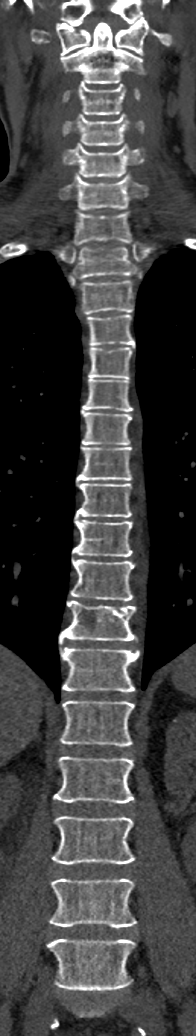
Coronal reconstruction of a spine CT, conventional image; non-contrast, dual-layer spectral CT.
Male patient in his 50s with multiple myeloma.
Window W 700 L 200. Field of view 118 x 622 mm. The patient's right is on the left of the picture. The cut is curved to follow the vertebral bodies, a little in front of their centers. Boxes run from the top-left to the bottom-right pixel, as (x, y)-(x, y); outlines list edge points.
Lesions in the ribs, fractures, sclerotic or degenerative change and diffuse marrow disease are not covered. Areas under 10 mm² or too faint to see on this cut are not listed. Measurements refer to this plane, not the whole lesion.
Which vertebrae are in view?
Levels shown: C1 to L5.
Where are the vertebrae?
C1: (31, 18)-(171, 54)
C2: (60, 24)-(143, 83)
C3: (64, 82)-(139, 114)
C4: (64, 115)-(143, 145)
C5: (62, 144)-(143, 177)
C6: (59, 174)-(148, 209)
C7: (73, 213)-(131, 244)
T1: (73, 247)-(136, 278)
T2: (81, 281)-(134, 313)
T3: (87, 315)-(134, 345)
T4: (88, 347)-(131, 378)
T5: (84, 379)-(132, 411)
T6: (82, 412)-(131, 444)
T7: (77, 448)-(131, 479)
T8: (76, 484)-(131, 517)
T9: (73, 520)-(131, 555)
T10: (70, 561)-(134, 599)
T11: (59, 601)-(136, 641)
T12: (61, 648)-(139, 691)
L1: (61, 701)-(134, 746)
L2: (53, 757)-(133, 802)
L3: (52, 816)-(134, 863)
L4: (50, 879)-(136, 927)
L5: (47, 939)-(135, 990)
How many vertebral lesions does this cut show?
Eight focal osteolytic lesions.
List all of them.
Focal osteolytic lesion, 4 mm, at (67, 63)-(72, 68).
Focal osteolytic lesion, 16 mm, at (90, 52)-(116, 67); attenuation near 70 HU.
Focal osteolytic lesion, 5 mm, at (121, 287)-(127, 294).
Focal osteolytic lesion, 6 mm, at (98, 453)-(104, 462).
Focal osteolytic lesion, 10 mm, at (114, 459)-(123, 473).
Focal osteolytic lesion, 10 mm, at (96, 491)-(103, 507).
Focal osteolytic lesion, 11 mm, at (112, 528)-(123, 546); attenuation near 50 HU.
Focal osteolytic lesion, 12 mm, at (79, 609)-(95, 627); attenuation near 50 HU.